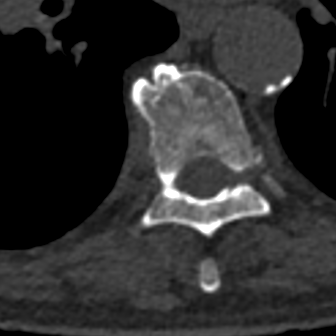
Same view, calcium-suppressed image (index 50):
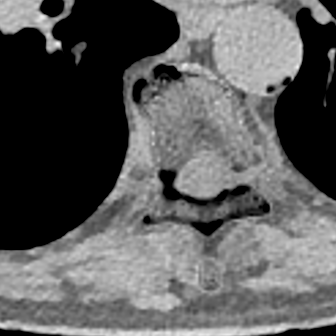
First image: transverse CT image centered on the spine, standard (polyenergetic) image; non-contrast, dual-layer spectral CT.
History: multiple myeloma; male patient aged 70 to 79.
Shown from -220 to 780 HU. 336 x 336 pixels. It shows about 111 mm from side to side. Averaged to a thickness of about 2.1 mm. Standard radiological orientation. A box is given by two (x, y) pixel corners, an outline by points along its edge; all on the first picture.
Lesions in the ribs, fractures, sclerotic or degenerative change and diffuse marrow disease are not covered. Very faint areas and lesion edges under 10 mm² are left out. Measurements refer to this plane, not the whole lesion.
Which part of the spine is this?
Region: thoracic spine.
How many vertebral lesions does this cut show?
One lytic lesion.
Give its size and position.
Lytic lesion, 6 by 5 mm, at (193, 80)-(208, 97).